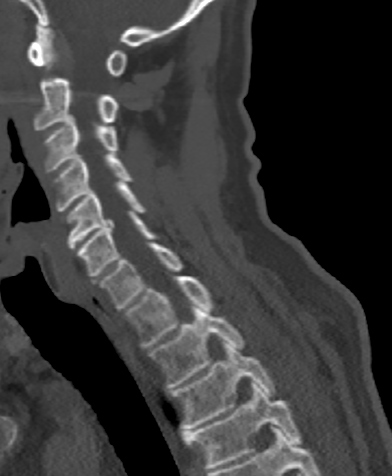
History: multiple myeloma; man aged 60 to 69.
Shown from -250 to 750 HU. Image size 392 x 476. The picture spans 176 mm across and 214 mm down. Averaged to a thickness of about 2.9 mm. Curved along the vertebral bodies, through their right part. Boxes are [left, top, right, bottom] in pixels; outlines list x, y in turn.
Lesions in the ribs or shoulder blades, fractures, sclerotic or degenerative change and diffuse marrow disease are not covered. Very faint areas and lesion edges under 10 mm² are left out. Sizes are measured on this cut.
Sagittal CT reformat of the spine, 120 keV virtual monoenergetic image; low-dose technique without contrast.
The image shows C1 to T5.
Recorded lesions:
Osteolytic lesion, 0.8 x 0.5 cm, at [141, 324, 152, 340]. 0.9 x 0.6 cm osteolytic lesion, in 2 parts (size of the first), [175, 355, 194, 367] and [156, 353, 172, 367]. Osteolytic lesion, 0.9 x 0.7 cm, at [247, 433, 264, 448].
Total: three osteolytic lesions.